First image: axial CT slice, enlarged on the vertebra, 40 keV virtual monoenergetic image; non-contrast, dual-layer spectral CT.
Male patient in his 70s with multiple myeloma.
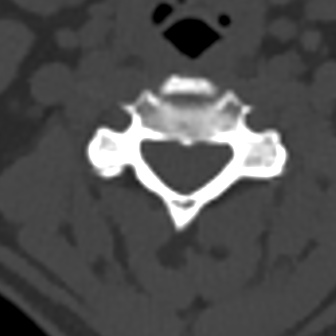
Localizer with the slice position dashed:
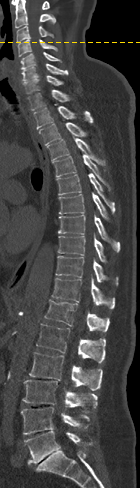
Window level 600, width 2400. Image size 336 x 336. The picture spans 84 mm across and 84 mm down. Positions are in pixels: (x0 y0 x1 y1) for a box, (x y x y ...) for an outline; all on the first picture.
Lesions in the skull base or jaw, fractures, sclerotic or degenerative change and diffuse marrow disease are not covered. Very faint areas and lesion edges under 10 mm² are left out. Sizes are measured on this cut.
Levels in the slice: C3 and C4.
Vertebra: (86 92 284 228).
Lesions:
No lytic lesion was outlined on this cut.